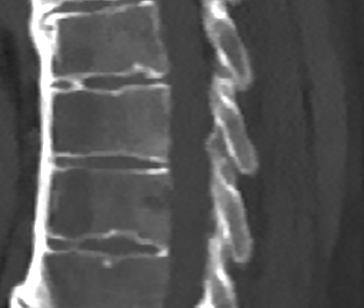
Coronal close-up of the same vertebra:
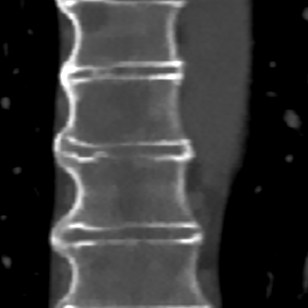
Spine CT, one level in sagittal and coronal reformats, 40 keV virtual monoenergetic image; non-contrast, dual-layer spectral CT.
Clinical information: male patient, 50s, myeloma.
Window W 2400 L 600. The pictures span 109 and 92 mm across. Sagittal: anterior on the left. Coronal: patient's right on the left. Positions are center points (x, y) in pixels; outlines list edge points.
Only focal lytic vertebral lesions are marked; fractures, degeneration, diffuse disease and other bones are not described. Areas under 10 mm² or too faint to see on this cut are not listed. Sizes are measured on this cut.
The pictures show the thoracic spine.
Centered on T8. Also in view: T6, T7, T9 and T10.
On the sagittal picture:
- Osteolytic lesion, 12 by 10 mm, at center (76, 57).
- Osteolytic lesion, 20 by 14 mm, at center (76, 122).
- Osteolytic lesion, 21 by 12 mm, at center (70, 202).
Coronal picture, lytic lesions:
- Osteolytic lesion, 15 by 8 mm, seen as 2 separate areas, of which the first was measured, center (113, 48) and center (95, 17).
- Osteolytic lesion, 25 by 17 mm, outline (127, 81) (137, 81) (148, 87) (150, 96) (145, 119) (153, 122) (153, 132) (147, 137) (146, 129) (140, 127) (109, 140) (99, 140) (81, 132) (78, 103) (87, 95) (87, 89) (107, 83) (121, 85).
- Osteolytic lesion, 19 by 10 mm, at center (128, 190).
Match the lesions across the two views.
Sagittal center (76, 122) matches coronal center (116, 110); AP 14 mm, transverse 23 mm, craniocaudal 18 mm.
The lesion at center (70, 202) (sagittal) is the one at center (128, 190) (coronal): 12 mm front to back, 10 mm side to side, 20 mm tall.